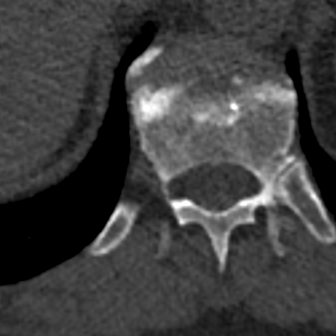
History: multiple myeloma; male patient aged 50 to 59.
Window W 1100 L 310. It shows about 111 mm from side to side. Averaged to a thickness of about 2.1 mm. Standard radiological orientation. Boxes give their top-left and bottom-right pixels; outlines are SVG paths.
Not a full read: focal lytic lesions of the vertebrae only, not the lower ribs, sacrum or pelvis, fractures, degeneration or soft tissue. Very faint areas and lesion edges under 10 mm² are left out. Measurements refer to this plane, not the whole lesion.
Spine CT, axial close-up, conventional image; unenhanced low-dose dual-energy scan.
Region: thoracic and lumbar spine.
The slice cuts parts of T12 and L1.
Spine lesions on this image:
No lytic lesion was outlined on this cut.